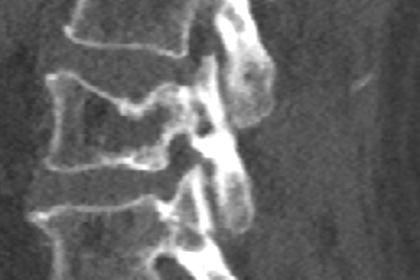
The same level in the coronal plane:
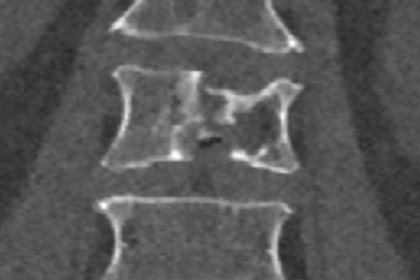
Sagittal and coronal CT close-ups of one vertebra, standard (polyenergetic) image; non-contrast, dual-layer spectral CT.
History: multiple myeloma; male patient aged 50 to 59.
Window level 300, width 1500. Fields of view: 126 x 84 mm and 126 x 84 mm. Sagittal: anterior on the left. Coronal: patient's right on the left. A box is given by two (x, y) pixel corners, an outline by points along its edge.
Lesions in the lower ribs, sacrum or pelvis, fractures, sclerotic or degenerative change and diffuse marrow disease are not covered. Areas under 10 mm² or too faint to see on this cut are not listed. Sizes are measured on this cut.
Lumbar spine.
The pictures are centered on L3. Neighbors in view: L2 and L4.
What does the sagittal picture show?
[{"label": "focal osteolytic lesion", "size": "27 x 16 mm", "location": "outline (91, 92) (104, 99) (121, 116) (135, 122) (153, 115) (159, 109) (167, 112) (167, 117) (159, 125) (155, 142) (125, 145) (118, 151) (106, 151) (85, 144) (81, 118)"},
{"label": "focal osteolytic lesion", "size": "14 x 9 mm", "location": "(81, 216)-(112, 257)"}]
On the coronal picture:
[{"label": "focal osteolytic lesion", "size": "partly visible", "location": "(177, 0)-(195, 16)"},
{"label": "focal osteolytic lesion", "size": "29 x 14 mm", "location": "seen as 2 separate areas, of which the first was measured, outline (260, 103) (272, 109) (277, 117) (277, 136) (272, 148) (261, 145) (250, 154) (238, 145) (230, 148) (225, 158) (195, 158) (184, 144) (183, 135) (191, 129) (197, 130) (198, 139) (212, 136) (204, 121) (210, 119) (220, 125) (233, 125) (239, 114) (252, 110) and (203, 95)-(221, 114)"},
{"label": "focal osteolytic lesion", "size": "8 x 5 mm", "location": "(122, 220)-(138, 248)"}]